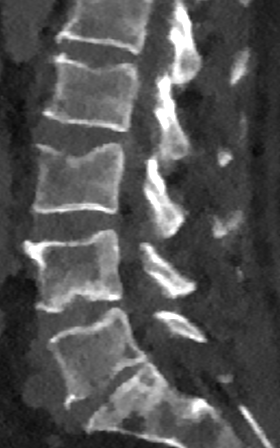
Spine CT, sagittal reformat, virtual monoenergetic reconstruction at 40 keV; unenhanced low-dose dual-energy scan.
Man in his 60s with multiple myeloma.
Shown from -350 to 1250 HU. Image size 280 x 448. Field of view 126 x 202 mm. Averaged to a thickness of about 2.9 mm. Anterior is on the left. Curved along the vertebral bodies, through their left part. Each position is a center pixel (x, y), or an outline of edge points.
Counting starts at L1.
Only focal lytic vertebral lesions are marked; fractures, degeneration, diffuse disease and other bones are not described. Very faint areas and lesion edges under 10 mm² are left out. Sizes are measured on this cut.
Vertebrae in view: L1 to L5.
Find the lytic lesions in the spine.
- Focal osteolytic lesion, 12 mm, at center (57, 171).
- Focal osteolytic lesion, 23 mm, at center (71, 254).
- Focal osteolytic lesion, 7 mm, at center (129, 350).